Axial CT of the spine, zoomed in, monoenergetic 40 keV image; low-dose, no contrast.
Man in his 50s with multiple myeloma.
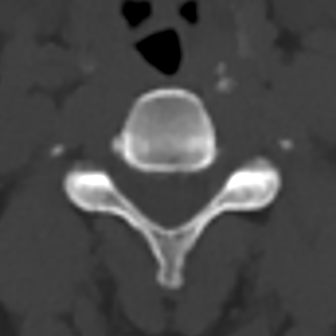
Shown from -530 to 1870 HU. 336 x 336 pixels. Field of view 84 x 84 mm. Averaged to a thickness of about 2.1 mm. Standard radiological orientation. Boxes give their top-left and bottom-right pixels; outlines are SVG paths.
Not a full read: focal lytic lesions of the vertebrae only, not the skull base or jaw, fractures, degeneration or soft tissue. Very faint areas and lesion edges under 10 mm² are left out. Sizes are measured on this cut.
Cervical spine.
Vertebra: x1=63 y1=90 x2=277 y2=288.
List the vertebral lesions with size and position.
No lytic lesion is recorded on this cut.